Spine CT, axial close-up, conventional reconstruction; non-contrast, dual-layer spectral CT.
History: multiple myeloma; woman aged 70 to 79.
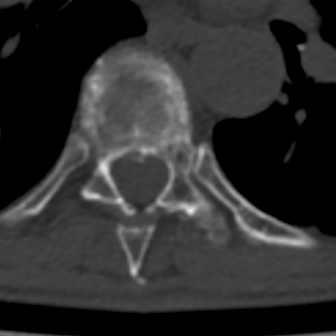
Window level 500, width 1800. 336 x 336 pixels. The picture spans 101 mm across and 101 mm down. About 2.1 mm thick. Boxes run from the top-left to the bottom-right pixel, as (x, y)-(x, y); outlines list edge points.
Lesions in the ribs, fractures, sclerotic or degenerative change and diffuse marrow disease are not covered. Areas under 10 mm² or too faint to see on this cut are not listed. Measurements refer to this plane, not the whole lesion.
The slice lies in the thoracic spine.
Vertebra: (82, 61)-(228, 241).
Lesions:
No focal lytic lesion is marked on this image.